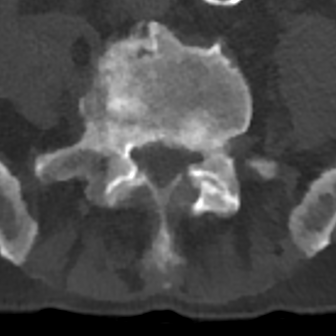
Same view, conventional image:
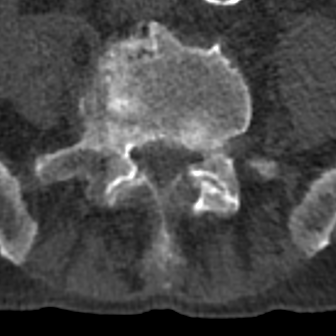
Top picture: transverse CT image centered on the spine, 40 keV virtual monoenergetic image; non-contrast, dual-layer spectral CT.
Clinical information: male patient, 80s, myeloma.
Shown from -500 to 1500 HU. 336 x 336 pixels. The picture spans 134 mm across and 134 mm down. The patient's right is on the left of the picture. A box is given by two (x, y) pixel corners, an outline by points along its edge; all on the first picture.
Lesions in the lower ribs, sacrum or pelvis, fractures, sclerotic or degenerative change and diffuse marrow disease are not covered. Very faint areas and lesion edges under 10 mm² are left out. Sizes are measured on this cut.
Region: lumbar spine.
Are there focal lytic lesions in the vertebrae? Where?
No focal lytic lesion is marked on this image.